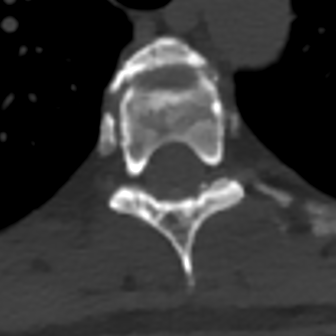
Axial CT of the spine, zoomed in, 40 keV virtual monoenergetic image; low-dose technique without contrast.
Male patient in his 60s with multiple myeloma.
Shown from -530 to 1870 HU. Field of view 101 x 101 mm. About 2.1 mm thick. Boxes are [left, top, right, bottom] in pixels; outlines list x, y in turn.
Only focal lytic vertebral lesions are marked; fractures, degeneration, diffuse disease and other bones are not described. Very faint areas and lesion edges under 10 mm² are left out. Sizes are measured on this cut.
The slice lies in the thoracic spine.
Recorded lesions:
No focal lytic lesion is marked on this image.